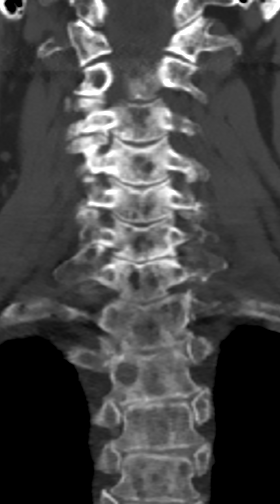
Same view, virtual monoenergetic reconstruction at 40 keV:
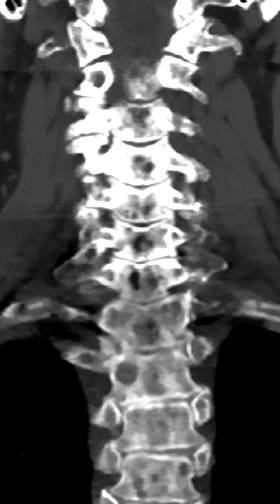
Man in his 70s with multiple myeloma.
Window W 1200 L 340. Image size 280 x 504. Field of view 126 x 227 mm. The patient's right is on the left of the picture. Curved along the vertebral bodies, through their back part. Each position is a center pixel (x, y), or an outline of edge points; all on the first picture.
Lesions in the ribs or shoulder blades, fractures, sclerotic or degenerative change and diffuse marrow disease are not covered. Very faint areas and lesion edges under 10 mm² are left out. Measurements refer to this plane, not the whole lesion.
Top picture: spine CT, coronal reformat, virtual monoenergetic reconstruction at 80 keV; low-dose technique without contrast.
The image shows C1 to T4.
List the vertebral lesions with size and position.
6 x 4 mm osteolytic lesion, at center (100, 79). Osteolytic lesion, 6 x 5 mm, at center (141, 115). Osteolytic lesion, 5 x 4 mm, at center (146, 167). Osteolytic lesion, 10 x 4 mm, at center (133, 278). 5 x 4 mm osteolytic lesion, at center (152, 281). 6 x 3 mm osteolytic lesion, at center (175, 308). 10 x 9 mm osteolytic lesion, at center (126, 373). Osteolytic lesion, 6 x 4 mm, at center (138, 483). Osteolytic lesion, 5 x 4 mm, at center (183, 468).
In all, nine osteolytic lesions on this image.